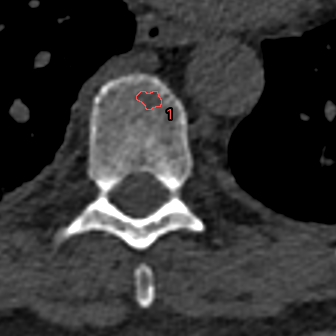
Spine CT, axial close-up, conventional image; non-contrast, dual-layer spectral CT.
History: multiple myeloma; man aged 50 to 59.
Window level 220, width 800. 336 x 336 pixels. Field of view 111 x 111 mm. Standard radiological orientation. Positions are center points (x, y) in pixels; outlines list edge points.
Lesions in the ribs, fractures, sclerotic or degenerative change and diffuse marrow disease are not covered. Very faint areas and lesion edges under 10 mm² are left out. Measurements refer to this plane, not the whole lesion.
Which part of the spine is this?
The slice lies in the thoracic spine.
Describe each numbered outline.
1. 8 x 5 mm lytic lesion, at center (148, 100).